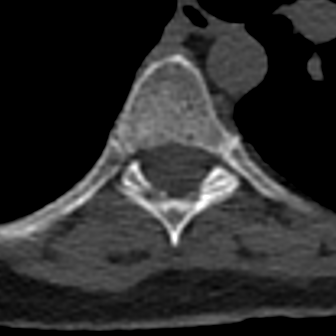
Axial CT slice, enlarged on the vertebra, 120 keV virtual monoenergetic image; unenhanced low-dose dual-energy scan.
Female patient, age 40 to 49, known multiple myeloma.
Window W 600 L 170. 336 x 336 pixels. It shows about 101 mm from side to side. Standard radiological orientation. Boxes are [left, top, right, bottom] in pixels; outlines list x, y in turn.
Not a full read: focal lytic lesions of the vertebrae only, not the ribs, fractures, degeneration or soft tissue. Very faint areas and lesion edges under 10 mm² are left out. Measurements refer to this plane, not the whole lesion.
The slice lies in the thoracic spine.
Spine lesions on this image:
No lytic lesion was outlined on this cut.